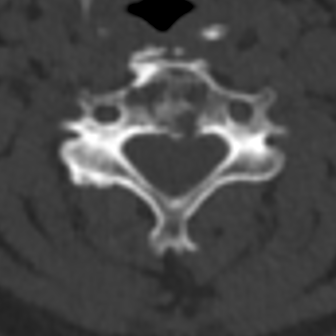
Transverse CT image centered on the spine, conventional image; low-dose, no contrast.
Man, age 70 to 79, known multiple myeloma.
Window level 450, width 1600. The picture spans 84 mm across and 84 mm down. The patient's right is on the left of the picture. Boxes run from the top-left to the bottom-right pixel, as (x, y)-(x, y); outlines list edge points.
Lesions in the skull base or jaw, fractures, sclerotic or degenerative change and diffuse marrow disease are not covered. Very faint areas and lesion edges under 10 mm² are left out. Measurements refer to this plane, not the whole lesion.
The slice lies in the cervical spine.
Level: C4.
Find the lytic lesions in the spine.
- Focal osteolytic lesion, 10 mm, at (129, 83)-(165, 105).
- Focal osteolytic lesion, 6 mm, seen as 2 separate areas, of which the first was measured, (183, 83)-(206, 105) and (175, 110)-(194, 136).